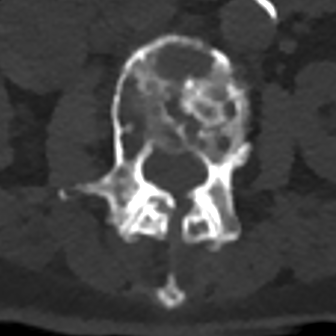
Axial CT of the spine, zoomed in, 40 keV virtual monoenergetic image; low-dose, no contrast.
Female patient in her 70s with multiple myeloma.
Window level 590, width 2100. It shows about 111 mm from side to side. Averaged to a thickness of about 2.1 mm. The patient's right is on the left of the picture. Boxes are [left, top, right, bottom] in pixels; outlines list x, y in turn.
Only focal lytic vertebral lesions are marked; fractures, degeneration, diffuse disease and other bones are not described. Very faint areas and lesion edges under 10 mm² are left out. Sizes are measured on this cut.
The slice lies in the lumbar spine.
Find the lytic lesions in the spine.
| Label | Size on this cut | Position |
|---|---|---|
| focal osteolytic lesion | 27 x 9 mm | [117, 77, 145, 159] |
| focal osteolytic lesion | 19 x 12 mm | in 4 parts (size of the first), [155, 45, 212, 82], outline [175, 95, 178, 97, 181, 111, 187, 116, 192, 116, 201, 126, 196, 132, 195, 141, 189, 141, 185, 126, 167, 113, 164, 103], [217, 137, 228, 150] and [223, 101, 234, 115] |